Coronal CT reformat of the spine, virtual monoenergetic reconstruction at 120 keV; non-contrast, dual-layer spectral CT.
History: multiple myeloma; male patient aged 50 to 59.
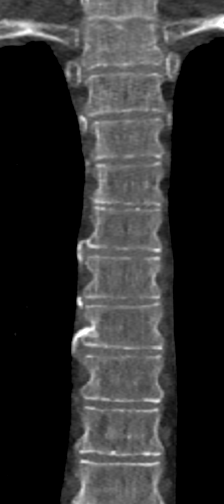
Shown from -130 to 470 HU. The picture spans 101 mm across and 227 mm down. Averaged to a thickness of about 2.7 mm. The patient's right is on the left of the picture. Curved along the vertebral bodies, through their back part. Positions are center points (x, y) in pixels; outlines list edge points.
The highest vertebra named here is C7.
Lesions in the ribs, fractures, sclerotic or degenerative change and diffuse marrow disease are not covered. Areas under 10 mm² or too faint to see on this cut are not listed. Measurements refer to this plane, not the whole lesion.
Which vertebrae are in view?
Levels shown: C7 to T10.
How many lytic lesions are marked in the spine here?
One lytic lesion.
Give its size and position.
Lytic lesion, 0.8 x 0.4 cm, at center (101, 424).